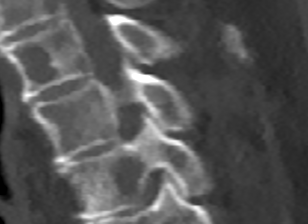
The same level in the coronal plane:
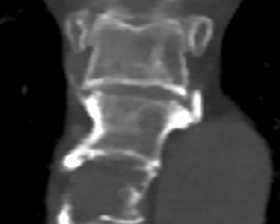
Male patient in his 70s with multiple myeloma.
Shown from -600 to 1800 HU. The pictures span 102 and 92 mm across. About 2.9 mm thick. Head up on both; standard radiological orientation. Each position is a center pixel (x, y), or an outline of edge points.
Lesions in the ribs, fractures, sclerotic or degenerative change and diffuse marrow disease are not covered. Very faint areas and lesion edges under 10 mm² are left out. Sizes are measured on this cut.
Sagittal and coronal CT close-ups of one vertebra, virtual monoenergetic reconstruction at 40 keV; non-contrast, dual-layer spectral CT.
The pictures show the thoracic spine.
The pictures are centered on T4. Neighbors in view: T2, T3, T5 and T6.
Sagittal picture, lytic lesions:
Focal osteolytic lesion, partly shown, at center (50, 6). 14 by 9 mm focal osteolytic lesion, at center (38, 64). 7 by 5 mm focal osteolytic lesion, at center (60, 40). Focal osteolytic lesion, 18 by 11 mm, outline (58, 104) (77, 111) (72, 119) (72, 125) (80, 131) (81, 137) (76, 140) (78, 145) (73, 150) (64, 150) (58, 132) (59, 126) (40, 112) (42, 107). Focal osteolytic lesion, 13 by 9 mm, at center (128, 175).
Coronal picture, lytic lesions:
7 by 4 mm focal osteolytic lesion, at center (142, 41). 9 by 4 mm focal osteolytic lesion, at center (171, 53). Focal osteolytic lesion, 16 by 10 mm, at center (142, 133). Focal osteolytic lesion, 26 by 17 mm, outline (103, 161) (128, 161) (134, 173) (143, 172) (146, 175) (137, 187) (129, 189) (129, 198) (121, 208) (122, 212) (79, 212) (74, 197) (79, 170) (85, 164).
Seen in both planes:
The lesion at center (60, 40) (sagittal) is the one at center (142, 41) (coronal): 6 mm front to back, 6 mm side to side, 6 mm tall.
Sagittal center (60, 127) matches coronal center (142, 133); AP 14 mm, transverse 12 mm, craniocaudal 16 mm.